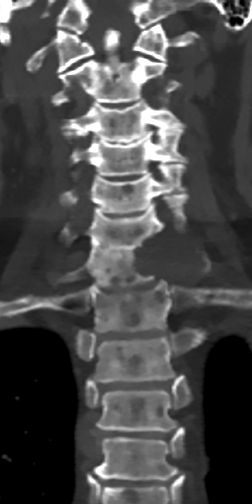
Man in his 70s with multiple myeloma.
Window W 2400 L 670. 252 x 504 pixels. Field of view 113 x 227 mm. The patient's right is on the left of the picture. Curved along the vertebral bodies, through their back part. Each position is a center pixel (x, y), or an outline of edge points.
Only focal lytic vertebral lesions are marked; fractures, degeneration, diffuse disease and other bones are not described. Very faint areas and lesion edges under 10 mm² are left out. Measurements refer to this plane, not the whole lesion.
Spine CT, coronal reformat, monoenergetic 40 keV image; low-dose, no contrast.
Levels shown: C1 to T5.
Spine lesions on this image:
7 x 3 mm lytic lesion, at center (112, 126). 5 x 3 mm lytic lesion, at center (127, 188). 9 x 4 mm lytic lesion, at center (134, 235). Lytic lesion, 5 x 4 mm, at center (115, 281). 20 x 15 mm lytic lesion, at center (149, 255). Lytic lesion, 5 x 4 mm, at center (135, 318). 6 x 5 mm lytic lesion, at center (135, 360). 11 x 7 mm lytic lesion, at center (138, 408). 4 x 2 mm lytic lesion, at center (159, 411). Lytic lesion, partly shown, at center (130, 496).
In all, ten lytic lesions on this image.